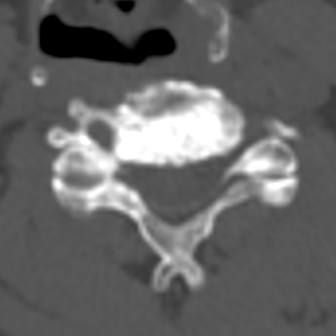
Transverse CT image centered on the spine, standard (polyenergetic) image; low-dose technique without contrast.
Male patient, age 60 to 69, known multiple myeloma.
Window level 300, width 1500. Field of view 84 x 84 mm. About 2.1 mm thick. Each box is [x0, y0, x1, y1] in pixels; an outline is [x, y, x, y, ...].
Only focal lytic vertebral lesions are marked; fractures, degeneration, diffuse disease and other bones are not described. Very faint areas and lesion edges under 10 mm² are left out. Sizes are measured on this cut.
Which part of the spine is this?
Region: cervical spine.
The slice cuts parts of C5 and C6.
The vertebra's cross-section is at [46, 81, 297, 290].
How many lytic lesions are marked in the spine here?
No lytic lesion was outlined on this cut.